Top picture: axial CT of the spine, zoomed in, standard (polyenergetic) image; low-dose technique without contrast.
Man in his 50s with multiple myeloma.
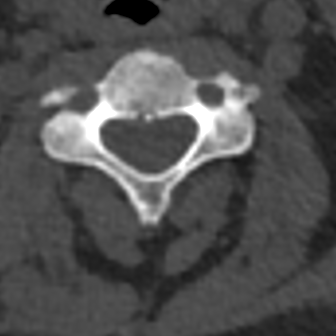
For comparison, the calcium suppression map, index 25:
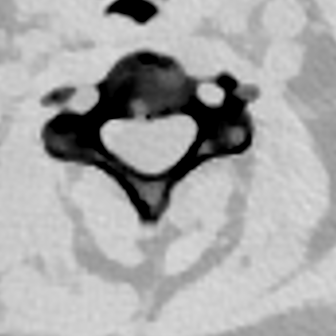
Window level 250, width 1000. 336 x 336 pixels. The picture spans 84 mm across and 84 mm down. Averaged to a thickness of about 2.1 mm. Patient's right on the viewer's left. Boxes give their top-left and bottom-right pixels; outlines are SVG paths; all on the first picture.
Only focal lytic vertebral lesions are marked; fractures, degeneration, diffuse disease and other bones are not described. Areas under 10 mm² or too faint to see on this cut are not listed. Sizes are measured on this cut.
Region: cervical spine.
The slice passes through C3.
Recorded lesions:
No focal lytic lesion is marked on this image.